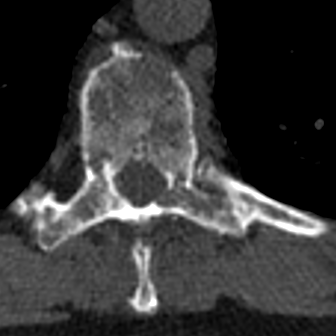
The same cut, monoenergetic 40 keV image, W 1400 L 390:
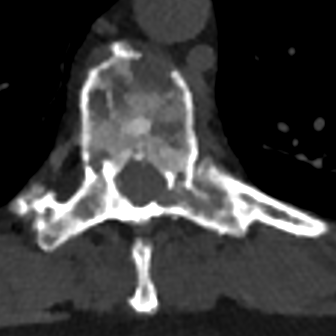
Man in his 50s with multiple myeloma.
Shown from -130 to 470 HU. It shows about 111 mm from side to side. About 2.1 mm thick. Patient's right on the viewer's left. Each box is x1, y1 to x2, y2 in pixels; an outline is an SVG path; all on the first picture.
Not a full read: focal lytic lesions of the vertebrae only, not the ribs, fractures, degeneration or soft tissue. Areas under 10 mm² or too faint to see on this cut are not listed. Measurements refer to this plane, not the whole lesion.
First image: axial CT of the spine, zoomed in, virtual monoenergetic reconstruction at 120 keV; non-contrast, dual-layer spectral CT.
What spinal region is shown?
Thoracic spine.
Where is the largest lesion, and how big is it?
Focal osteolytic lesion, 17 mm, seen as 2 separate areas, of which the first was measured, x1=130 y1=57 x2=173 y2=93 and x1=112 y1=78 x2=129 y2=105.
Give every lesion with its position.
- Focal osteolytic lesion, 10 mm, at x1=89 y1=90 x2=108 y2=118.
- Focal osteolytic lesion, 8 mm, at x1=89 y1=149 x2=108 y2=171.
- Focal osteolytic lesion, 17 mm, seen as 2 separate areas, of which the first was measured, x1=130 y1=57 x2=173 y2=93 and x1=112 y1=78 x2=129 y2=105.
- Focal osteolytic lesion, 11 mm, at x1=151 y1=122 x2=182 y2=137.